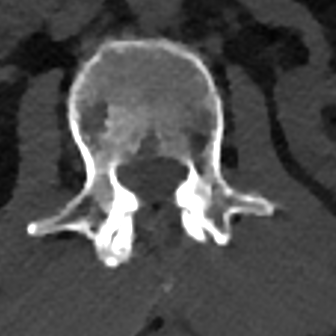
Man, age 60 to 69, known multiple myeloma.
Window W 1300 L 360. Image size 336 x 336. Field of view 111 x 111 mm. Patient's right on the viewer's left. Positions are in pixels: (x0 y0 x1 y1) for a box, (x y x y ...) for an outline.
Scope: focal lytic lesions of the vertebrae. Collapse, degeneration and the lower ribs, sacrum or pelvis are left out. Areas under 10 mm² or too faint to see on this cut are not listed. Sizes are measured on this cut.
Axial CT slice, enlarged on the vertebra, virtual monoenergetic reconstruction at 40 keV; low-dose technique without contrast.
Lumbar spine.
The vertebra's cross-section is at (28 38 273 262).
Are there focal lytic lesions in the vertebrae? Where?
[{"label": "focal lytic lesion", "size": "1.5 x 0.8 cm", "location": "(81 101 107 145)"},
{"label": "focal lytic lesion", "size": "0.6 x 0.5 cm", "location": "(191 133 207 151)"}]